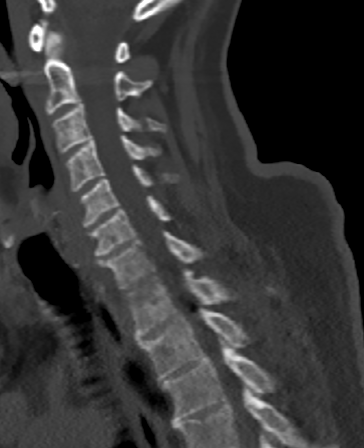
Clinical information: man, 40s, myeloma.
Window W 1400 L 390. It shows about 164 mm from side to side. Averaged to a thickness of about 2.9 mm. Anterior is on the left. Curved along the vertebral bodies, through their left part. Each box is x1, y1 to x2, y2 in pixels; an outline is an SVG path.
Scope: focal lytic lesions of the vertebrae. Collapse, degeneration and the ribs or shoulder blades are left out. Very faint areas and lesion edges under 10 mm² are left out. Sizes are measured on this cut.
Spine CT, sagittal reformat, monoenergetic 80 keV image; unenhanced low-dose dual-energy scan.
Vertebrae in view: C1 to T4.
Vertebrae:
C1: x1=29 y1=22 x2=128 y2=62
C2: x1=43 y1=37 x2=150 y2=113
C3: x1=53 y1=104 x2=165 y2=152
C4: x1=66 y1=135 x2=160 y2=191
C5: x1=81 y1=165 x2=178 y2=226
C6: x1=90 y1=195 x2=169 y2=256
C7: x1=97 y1=231 x2=200 y2=288
T1: x1=127 y1=271 x2=271 y2=337
T2: x1=137 y1=309 x2=245 y2=378
T3: x1=162 y1=346 x2=274 y2=421
T4: x1=175 y1=389 x2=314 y2=447
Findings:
0.7 x 0.4 cm osteolytic lesion, at x1=51 y1=71 x2=62 y2=84. Osteolytic lesion, 0.6 x 0.4 cm, at x1=53 y1=92 x2=61 y2=103. 0.7 x 0.4 cm osteolytic lesion, at x1=159 y1=345 x2=174 y2=355. Osteolytic lesion, 0.6 x 0.3 cm, at x1=201 y1=428 x2=208 y2=439.
Summary: four osteolytic lesions.